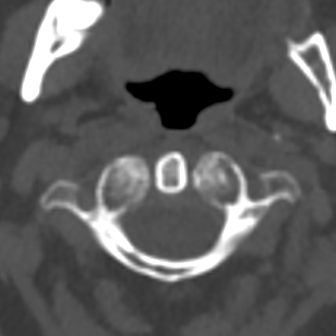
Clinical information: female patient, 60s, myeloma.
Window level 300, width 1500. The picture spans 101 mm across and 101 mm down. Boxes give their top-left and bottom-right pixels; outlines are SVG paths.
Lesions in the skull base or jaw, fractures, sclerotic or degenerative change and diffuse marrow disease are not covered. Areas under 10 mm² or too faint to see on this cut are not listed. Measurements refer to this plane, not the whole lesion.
Spine CT, axial close-up, conventional reconstruction; unenhanced low-dose dual-energy scan.
Levels in the slice: C1 and C2.
The vertebra's cross-section is at x1=39 y1=152 x2=300 y2=280.
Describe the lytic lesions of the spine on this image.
No lytic lesion was outlined on this cut.